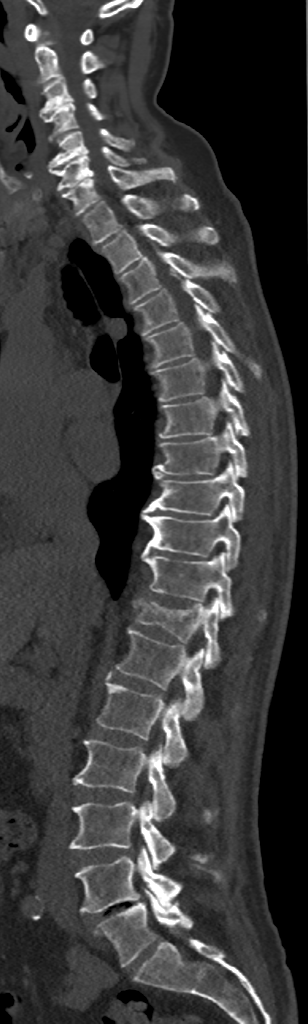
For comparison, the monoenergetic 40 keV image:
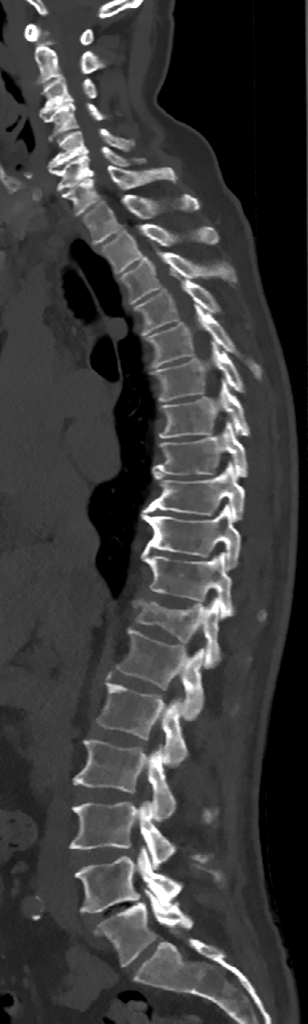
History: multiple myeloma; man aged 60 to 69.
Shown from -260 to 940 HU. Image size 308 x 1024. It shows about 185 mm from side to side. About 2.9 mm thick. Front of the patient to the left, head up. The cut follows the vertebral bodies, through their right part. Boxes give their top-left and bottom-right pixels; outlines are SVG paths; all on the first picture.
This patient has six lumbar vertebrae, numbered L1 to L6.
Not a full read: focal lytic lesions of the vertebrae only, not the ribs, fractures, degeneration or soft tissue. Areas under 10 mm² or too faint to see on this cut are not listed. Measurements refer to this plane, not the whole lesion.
Top picture: spine CT, sagittal reformat, conventional reconstruction; low-dose technique without contrast.
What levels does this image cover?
Vertebrae in view: C1 to L6.
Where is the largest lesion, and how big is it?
14 mm osteolytic lesion, at x1=171 y1=418 x2=193 y2=430.
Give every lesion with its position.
- 6 mm osteolytic lesion, at x1=75 y1=187 x2=82 y2=196.
- 9 mm osteolytic lesion, at x1=128 y1=277 x2=138 y2=290.
- 5 mm osteolytic lesion, at x1=175 y1=348 x2=180 y2=354.
- 14 mm osteolytic lesion, at x1=171 y1=418 x2=193 y2=430.
- 7 mm osteolytic lesion, at x1=165 y1=562 x2=173 y2=571.
- 12 mm osteolytic lesion, at x1=109 y1=865 x2=119 y2=882.